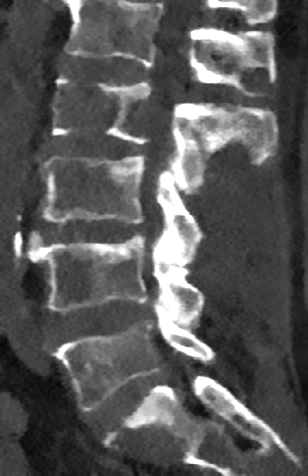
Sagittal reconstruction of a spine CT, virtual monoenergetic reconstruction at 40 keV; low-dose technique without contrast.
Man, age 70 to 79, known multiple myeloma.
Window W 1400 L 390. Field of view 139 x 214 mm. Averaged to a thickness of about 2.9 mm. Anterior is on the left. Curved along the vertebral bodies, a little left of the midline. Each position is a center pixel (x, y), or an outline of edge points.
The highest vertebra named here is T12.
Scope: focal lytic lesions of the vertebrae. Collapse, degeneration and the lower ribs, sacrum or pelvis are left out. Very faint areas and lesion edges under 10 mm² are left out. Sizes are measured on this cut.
The image shows T12 to L5.
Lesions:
Focal osteolytic lesion, 12 by 10 mm, at center (255, 78). 30 by 20 mm focal osteolytic lesion, seen as 2 separate areas, of which the first was measured, outline (65, 85) (96, 86) (105, 95) (118, 96) (117, 117) (112, 125) (103, 131) (92, 127) (61, 127) (61, 110) (57, 105) (61, 99) (61, 87) and center (134, 118). 29 by 18 mm focal osteolytic lesion, outline (78, 164) (81, 164) (84, 169) (94, 169) (101, 165) (106, 170) (106, 175) (112, 179) (113, 187) (102, 187) (97, 192) (91, 188) (80, 204) (59, 208) (55, 206) (61, 197) (56, 184) (57, 173) (66, 170) (66, 175) (71, 176). Focal osteolytic lesion, 24 by 17 mm, seen as 2 separate areas, of which the first was measured, outline (64, 252) (69, 253) (75, 260) (91, 262) (89, 272) (94, 283) (88, 297) (80, 302) (73, 299) (65, 302) (65, 297) (57, 290) (57, 260) (55, 258) and center (123, 275). Focal osteolytic lesion, 7 by 5 mm, at center (76, 364).
Total: five focal osteolytic lesions.